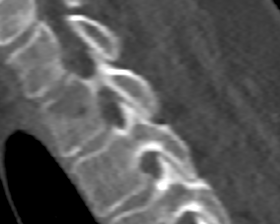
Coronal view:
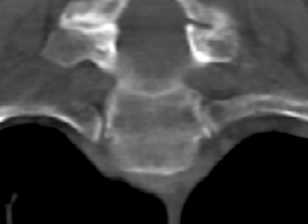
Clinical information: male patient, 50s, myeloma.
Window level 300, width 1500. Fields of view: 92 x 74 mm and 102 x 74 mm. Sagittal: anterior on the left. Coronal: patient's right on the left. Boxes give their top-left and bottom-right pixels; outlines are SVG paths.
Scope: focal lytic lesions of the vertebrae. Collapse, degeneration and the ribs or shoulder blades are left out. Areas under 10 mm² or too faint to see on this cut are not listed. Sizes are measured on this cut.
Two enlarged CT reformats of a vertebra, sagittal then coronal, conventional image; low-dose technique without contrast.
Region: cervical and thoracic spine.
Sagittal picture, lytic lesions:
Osteolytic lesion, 13 x 10 mm, at x1=49 y1=86 x2=84 y2=116.
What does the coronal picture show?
- Osteolytic lesion, 27 x 10 mm, at x1=113 y1=100 x2=195 y2=130.
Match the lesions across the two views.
The lesion at x1=49 y1=86 x2=84 y2=116 (sagittal) is the one at x1=113 y1=100 x2=195 y2=130 (coronal): 12 mm front to back, 27 mm side to side, 10 mm tall.